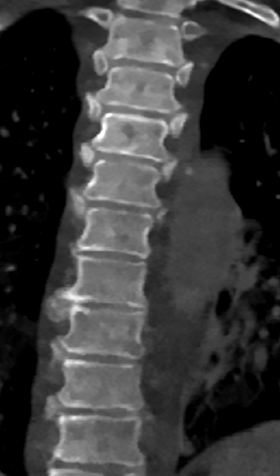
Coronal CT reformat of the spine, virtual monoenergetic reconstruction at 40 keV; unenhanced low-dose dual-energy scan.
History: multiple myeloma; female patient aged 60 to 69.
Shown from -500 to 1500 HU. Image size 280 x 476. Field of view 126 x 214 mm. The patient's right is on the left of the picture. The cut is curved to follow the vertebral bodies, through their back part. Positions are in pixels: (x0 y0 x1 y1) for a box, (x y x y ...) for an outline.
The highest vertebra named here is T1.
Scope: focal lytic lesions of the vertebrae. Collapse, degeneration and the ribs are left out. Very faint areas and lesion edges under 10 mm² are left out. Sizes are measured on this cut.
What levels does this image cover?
Vertebrae in view: T1 to T11.
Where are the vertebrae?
T1: (116 0 196 17); T2: (105 14 184 65); T3: (99 66 180 112); T4: (92 114 169 161); T5: (83 159 158 207); T6: (77 209 152 258); T7: (62 256 145 306); T8: (60 306 143 358); T9: (57 359 143 409); T10: (53 416 143 465); T11: (49 469 137 475)
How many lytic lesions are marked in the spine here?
Four osteolytic lesions.
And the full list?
- 7 by 5 mm osteolytic lesion, at (121 124 134 137).
- 10 by 5 mm osteolytic lesion, at (123 267 143 281).
- 6 by 4 mm osteolytic lesion, at (127 324 136 335).
- 10 by 7 mm osteolytic lesion, at (117 421 134 439).